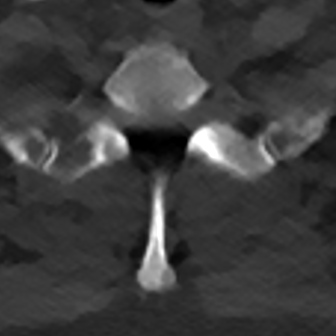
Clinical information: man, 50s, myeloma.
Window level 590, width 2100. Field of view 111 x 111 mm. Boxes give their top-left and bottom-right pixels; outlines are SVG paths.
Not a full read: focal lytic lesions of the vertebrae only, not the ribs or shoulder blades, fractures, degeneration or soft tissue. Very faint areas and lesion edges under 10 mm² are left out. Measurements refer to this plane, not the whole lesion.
Axial CT slice, enlarged on the vertebra, 40 keV virtual monoenergetic image; non-contrast, dual-layer spectral CT.
Cervical and thoracic spine.
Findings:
No lytic lesion is recorded on this cut.